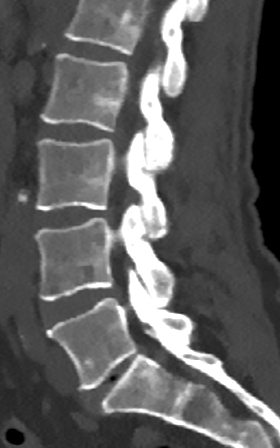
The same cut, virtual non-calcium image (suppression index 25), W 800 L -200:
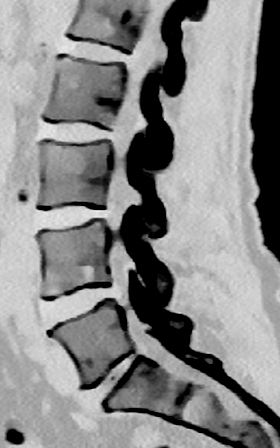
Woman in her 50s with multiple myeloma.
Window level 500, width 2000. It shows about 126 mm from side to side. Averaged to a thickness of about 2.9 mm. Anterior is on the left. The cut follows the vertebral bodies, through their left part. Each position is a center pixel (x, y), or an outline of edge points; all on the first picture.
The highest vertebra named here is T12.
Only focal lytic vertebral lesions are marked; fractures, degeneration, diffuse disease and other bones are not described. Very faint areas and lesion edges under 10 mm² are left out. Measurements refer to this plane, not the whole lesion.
First image: sagittal CT reformat of the spine, virtual monoenergetic reconstruction at 40 keV; low-dose, no contrast.
Vertebrae in view: T12 to L5.
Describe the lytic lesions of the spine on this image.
0.6 x 0.3 cm lytic lesion, at center (72, 83). 0.7 x 0.5 cm lytic lesion, at center (87, 271).
Summary: two lytic lesions.